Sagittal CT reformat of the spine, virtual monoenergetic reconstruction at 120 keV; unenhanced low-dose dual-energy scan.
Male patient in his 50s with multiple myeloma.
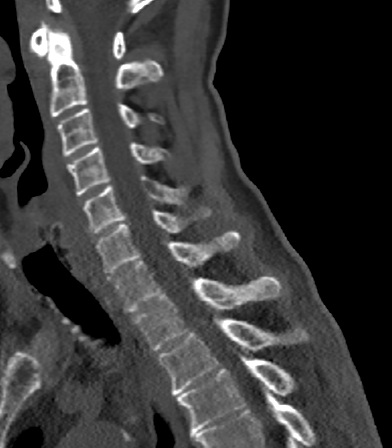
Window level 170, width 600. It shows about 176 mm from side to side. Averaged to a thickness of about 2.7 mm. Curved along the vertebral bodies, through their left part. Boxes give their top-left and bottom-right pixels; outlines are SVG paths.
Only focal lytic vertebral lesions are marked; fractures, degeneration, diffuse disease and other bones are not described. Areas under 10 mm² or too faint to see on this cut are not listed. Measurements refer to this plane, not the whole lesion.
Vertebrae in view: C1 to T4.
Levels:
C1: x1=32 y1=25 x2=124 y2=58
C2: x1=48 y1=34 x2=163 y2=115
C3: x1=58 y1=104 x2=163 y2=154
C4: x1=68 y1=142 x2=169 y2=194
C5: x1=83 y1=176 x2=187 y2=232
C6: x1=96 y1=212 x2=180 y2=272
C7: x1=115 y1=232 x2=240 y2=311
T1: x1=133 y1=277 x2=280 y2=349
T2: x1=159 y1=320 x2=306 y2=393
T3: x1=177 y1=359 x2=294 y2=433
T4: x1=192 y1=396 x2=317 y2=447
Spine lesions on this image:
Focal osteolytic lesion, 9 x 4 mm, at x1=58 y1=66 x2=67 y2=86.
In all, one focal osteolytic lesion on this image.